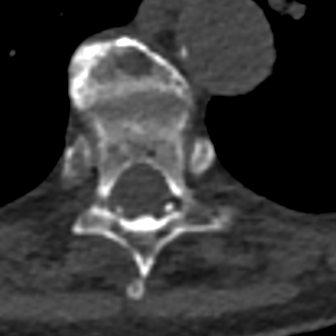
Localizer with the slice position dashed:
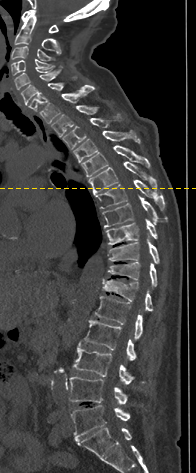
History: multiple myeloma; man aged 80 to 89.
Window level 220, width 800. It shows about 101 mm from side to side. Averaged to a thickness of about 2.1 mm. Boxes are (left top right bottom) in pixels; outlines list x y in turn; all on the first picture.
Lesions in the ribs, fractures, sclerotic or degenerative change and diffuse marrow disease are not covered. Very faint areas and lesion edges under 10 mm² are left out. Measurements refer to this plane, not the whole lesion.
Top picture: axial CT slice, enlarged on the vertebra, conventional reconstruction; unenhanced low-dose dual-energy scan.
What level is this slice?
The slice cuts parts of T6 and T7.
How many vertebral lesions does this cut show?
Three focal osteolytic lesions.
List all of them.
Focal osteolytic lesion, 11 x 8 mm, at (117 51 152 77).
Focal osteolytic lesion, 7 x 2 mm, at (134 144 155 156).
Focal osteolytic lesion, 7 x 5 mm, at (189 207 210 224).